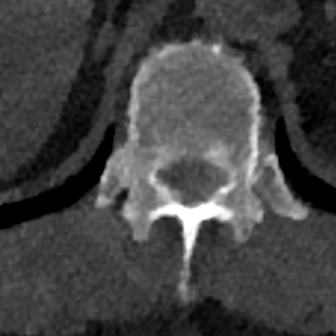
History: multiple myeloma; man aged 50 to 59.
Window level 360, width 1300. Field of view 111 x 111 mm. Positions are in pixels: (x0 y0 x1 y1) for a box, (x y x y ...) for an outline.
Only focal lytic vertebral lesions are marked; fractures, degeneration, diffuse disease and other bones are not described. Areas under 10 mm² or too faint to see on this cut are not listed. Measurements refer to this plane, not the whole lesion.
Transverse CT image centered on the spine, 40 keV virtual monoenergetic image; low-dose, no contrast.
Region: thoracic spine.
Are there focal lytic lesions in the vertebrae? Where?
No lytic lesion is recorded on this cut.